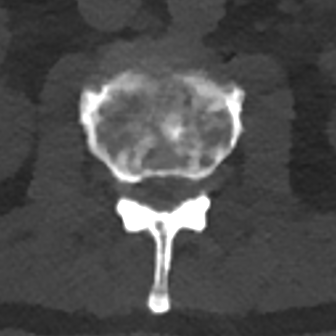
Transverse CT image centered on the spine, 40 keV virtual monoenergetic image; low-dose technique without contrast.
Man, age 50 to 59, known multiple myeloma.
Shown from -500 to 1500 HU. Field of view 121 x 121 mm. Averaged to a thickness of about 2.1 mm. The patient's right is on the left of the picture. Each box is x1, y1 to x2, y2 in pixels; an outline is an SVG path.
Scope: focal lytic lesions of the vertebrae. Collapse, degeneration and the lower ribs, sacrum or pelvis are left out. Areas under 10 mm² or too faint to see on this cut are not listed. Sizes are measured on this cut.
Region: lumbar spine.
This is L2.
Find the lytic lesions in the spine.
[{"label": "lytic lesion", "size": "2.3 x 1.3 cm", "location": "in 3 parts (size of the first), outline M127 98H136L143 106L139 113H127L125 115L124 123L119 130L130 134L132 144L126 145L113 157L108 153L106 145L99 141V131L104 128L107 118L114 111H121L127 105Z, x1=200 y1=125 x2=230 y2=150 and x1=200 y1=153 x2=212 y2=166"},
{"label": "lytic lesion", "size": "1.5 x 0.7 cm", "location": "x1=142 y1=146 x2=183 y2=166"}]